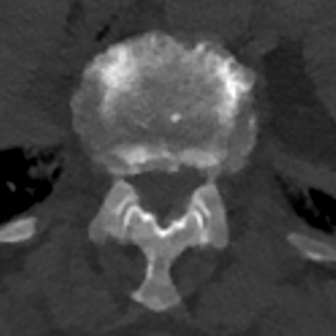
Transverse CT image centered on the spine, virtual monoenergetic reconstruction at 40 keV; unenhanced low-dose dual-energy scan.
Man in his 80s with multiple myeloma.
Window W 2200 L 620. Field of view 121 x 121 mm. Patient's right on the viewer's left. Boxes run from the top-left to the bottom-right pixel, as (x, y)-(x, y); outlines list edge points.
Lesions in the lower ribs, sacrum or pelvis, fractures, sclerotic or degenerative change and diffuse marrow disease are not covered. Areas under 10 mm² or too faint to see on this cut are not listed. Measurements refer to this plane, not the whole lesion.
Thoracic and lumbar spine.
Levels in the slice: T12 and L1.
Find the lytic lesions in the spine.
No focal lytic lesion is marked on this image.